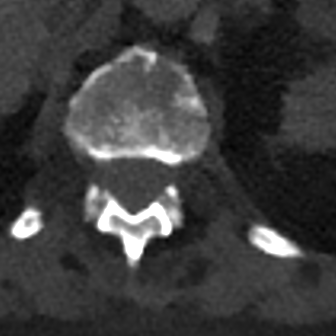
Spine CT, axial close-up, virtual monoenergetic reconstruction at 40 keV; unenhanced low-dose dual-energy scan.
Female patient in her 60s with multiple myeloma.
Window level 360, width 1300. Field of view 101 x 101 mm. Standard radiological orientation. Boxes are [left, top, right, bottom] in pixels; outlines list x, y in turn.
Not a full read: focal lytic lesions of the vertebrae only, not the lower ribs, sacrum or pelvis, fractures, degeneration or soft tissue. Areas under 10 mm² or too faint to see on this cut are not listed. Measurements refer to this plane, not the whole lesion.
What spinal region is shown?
Region: thoracic and lumbar spine.
The vertebra's cross-section is at [66, 46, 209, 213].
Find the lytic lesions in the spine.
No focal lytic lesion is marked on this image.